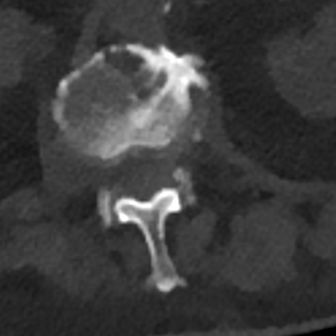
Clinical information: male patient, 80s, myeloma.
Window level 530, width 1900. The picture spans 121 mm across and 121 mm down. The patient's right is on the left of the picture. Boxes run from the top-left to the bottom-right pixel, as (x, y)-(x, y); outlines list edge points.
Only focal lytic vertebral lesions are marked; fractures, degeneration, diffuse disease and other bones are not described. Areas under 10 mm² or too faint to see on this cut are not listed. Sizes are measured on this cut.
Spine CT, axial close-up, virtual monoenergetic reconstruction at 40 keV; unenhanced low-dose dual-energy scan.
The slice lies in the lumbar spine.
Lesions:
Lytic lesion, 14 by 7 mm, at (105, 53)-(142, 73).
Summary: one lytic lesion.